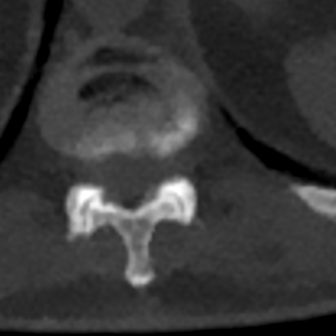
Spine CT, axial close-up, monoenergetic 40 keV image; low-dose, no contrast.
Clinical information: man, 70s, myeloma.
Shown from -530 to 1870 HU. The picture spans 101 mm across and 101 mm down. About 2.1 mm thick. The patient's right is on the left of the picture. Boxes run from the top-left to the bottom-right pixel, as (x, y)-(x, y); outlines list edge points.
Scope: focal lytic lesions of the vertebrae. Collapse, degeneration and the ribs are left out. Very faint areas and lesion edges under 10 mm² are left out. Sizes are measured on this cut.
Thoracic spine.
The vertebra's cross-section is at (80, 118)-(196, 286).
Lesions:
No lytic lesion is recorded on this cut.